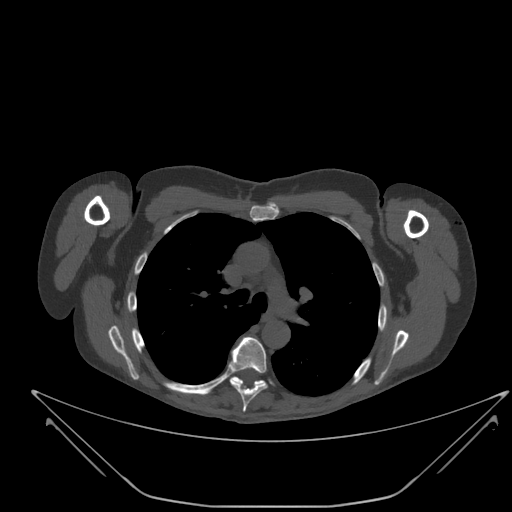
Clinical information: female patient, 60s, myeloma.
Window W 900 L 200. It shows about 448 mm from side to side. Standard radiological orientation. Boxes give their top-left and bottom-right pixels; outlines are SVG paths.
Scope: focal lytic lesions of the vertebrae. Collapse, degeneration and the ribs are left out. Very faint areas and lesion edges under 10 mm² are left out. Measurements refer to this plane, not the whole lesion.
Transverse CT image of the body, virtual monoenergetic reconstruction at 80 keV; unenhanced low-dose dual-energy scan.
Region: thoracic spine.
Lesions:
No lytic lesion is recorded on this cut.